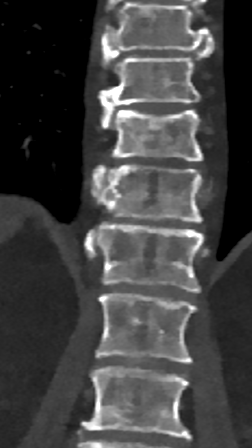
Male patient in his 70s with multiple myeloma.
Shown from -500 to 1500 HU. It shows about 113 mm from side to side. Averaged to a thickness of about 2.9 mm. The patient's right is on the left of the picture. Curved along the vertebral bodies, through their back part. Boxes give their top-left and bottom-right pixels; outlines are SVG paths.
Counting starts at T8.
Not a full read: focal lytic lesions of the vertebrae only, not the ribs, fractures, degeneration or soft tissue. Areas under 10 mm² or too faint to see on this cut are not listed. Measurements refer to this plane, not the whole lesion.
Coronal reconstruction of a spine CT, 40 keV virtual monoenergetic image; non-contrast, dual-layer spectral CT.
Levels shown: T8 to L3.
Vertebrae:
T8: x1=115 y1=3 x2=198 y2=49
T9: x1=107 y1=57 x2=198 y2=104
T10: x1=113 y1=111 x2=200 y2=160
T11: x1=106 y1=165 x2=200 y2=220
T12: x1=97 y1=224 x2=203 y2=291
L1: x1=95 y1=294 x2=194 y2=361
L2: x1=82 y1=367 x2=190 y2=437
L3: x1=78 y1=441 x2=154 y2=447
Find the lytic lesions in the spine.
0.8 x 0.5 cm focal lytic lesion, at x1=167 y1=124 x2=179 y2=141.
Summary: one focal lytic lesion.